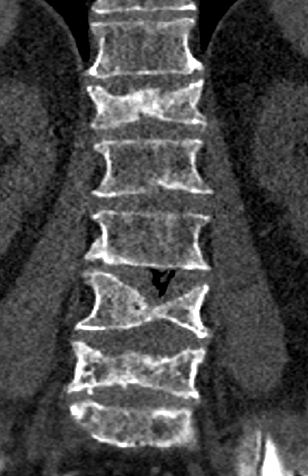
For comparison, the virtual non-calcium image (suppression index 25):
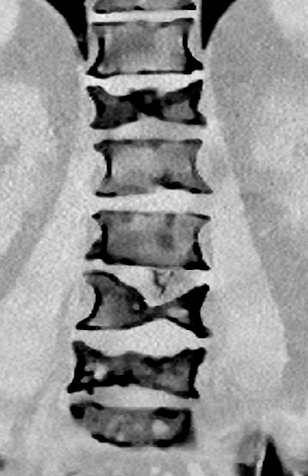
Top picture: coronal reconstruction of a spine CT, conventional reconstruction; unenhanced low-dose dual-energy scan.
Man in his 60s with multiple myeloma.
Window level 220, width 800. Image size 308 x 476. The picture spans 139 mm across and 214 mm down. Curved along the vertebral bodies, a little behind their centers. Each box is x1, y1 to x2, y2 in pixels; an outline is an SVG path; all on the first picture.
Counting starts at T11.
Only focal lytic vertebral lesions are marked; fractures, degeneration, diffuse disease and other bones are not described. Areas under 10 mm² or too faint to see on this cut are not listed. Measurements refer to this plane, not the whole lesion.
The image shows T11 to L5.
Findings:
| Label | Size on this cut | Position |
|---|---|---|
| osteolytic lesion | 26 x 15 mm, about 40 HU inside | seen as 2 separate areas, of which the first was measured, outline M114 215L119 218L120 223L123 221L125 224L132 222L134 215L145 216L151 219V260L150 250L149 249L145 253L144 257L142 250V244L143 249L146 248V239L144 237L146 231H133L131 228L129 231L123 232L120 229L121 227L118 226L116 233L111 226Z and outline M179 212L182 213V218L184 220L188 216L195 218L193 242L182 254L181 245L179 243L176 244L172 236V227L179 216Z |
| osteolytic lesion | 14 x 9 mm, about 110 HU inside | outline M105 298L110 299L112 302L110 308L108 306L106 307V311L110 313L112 321L105 325H92L90 319L96 316V312L100 309V304Z |
| osteolytic lesion | 8 x 6 mm | x1=94 y1=364 x2=106 y2=378 |